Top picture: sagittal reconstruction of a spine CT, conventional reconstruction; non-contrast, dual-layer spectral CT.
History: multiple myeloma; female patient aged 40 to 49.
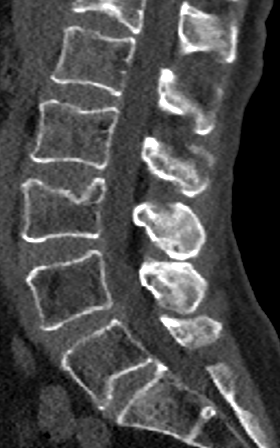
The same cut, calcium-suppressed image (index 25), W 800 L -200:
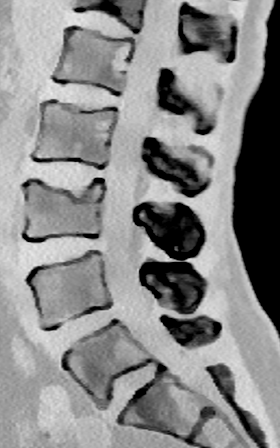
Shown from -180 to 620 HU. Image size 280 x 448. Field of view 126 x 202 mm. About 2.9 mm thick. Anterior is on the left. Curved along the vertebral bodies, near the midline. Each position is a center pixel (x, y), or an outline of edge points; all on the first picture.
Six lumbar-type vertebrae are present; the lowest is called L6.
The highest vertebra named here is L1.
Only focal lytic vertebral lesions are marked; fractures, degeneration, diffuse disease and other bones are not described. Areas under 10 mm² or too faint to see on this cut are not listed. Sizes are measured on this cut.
The image shows L1 to L6.
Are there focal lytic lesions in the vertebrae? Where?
Focal osteolytic lesion, 16 mm, outline (125, 45) (129, 45) (130, 47) (127, 54) (122, 59) (128, 66) (119, 72) (121, 77) (116, 78) (109, 71) (113, 69) (111, 66) (111, 59) (114, 59) (116, 52).
Focal osteolytic lesion, 8 mm, at center (76, 147).
Focal osteolytic lesion, 7 mm, seen as 2 separate areas, of which the first was measured, center (103, 125) and center (101, 136).
Focal osteolytic lesion, 12 mm, at center (54, 285).
Focal osteolytic lesion, 9 mm, at center (77, 370).
Focal osteolytic lesion, 12 mm, at center (129, 345).